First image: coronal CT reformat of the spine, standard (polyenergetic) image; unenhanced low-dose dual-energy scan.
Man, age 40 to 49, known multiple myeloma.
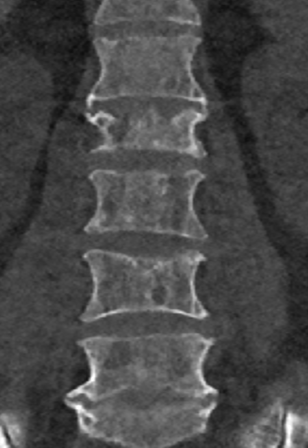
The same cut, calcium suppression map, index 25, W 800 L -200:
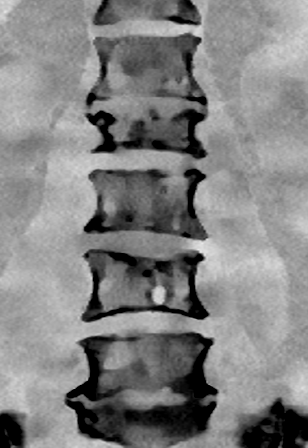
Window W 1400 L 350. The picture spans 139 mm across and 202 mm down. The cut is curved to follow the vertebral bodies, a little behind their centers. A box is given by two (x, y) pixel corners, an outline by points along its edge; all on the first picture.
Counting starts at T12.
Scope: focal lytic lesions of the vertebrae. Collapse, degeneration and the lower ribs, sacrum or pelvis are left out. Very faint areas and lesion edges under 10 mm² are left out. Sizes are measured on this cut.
Levels shown: T12 to L5.
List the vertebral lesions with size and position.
[{"label": "focal osteolytic lesion", "size": "6 x 4 mm", "location": "(167, 4)-(177, 13)"},
{"label": "focal osteolytic lesion", "size": "12 x 9 mm", "location": "(108, 71)-(133, 91)"},
{"label": "focal osteolytic lesion", "size": "6 x 4 mm", "location": "in 2 parts (size of the first), (165, 78)-(176, 88) and (178, 79)-(187, 92)"},
{"label": "focal osteolytic lesion", "size": "12 x 9 mm", "location": "(108, 116)-(129, 140)"},
{"label": "focal osteolytic lesion", "size": "13 x 6 mm", "location": "(104, 197)-(116, 225)"},
{"label": "focal osteolytic lesion", "size": "16 x 10 mm", "location": "in 2 parts (size of the first), (166, 175)-(187, 208) and (171, 209)-(179, 229)"},
{"label": "focal osteolytic lesion", "size": "9 x 6 mm", "location": "(151, 285)-(164, 304)"},
{"label": "focal osteolytic lesion", "size": "16 x 7 mm", "location": "(173, 265)-(189, 298)"},
{"label": "focal osteolytic lesion", "size": "15 x 11 mm", "location": "(104, 342)-(131, 368)"}]